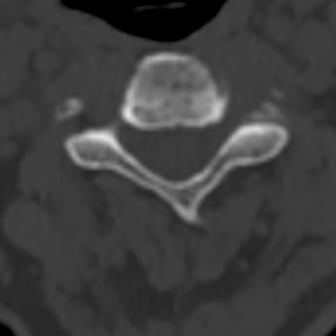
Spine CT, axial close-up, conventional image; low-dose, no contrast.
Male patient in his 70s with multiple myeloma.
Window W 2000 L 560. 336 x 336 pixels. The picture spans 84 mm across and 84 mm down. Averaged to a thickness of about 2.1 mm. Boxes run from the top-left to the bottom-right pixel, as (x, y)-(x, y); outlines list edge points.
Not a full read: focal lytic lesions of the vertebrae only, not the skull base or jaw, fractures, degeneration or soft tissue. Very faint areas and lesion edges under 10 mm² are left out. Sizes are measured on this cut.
Region: cervical spine.
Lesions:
No lytic lesion is recorded on this cut.